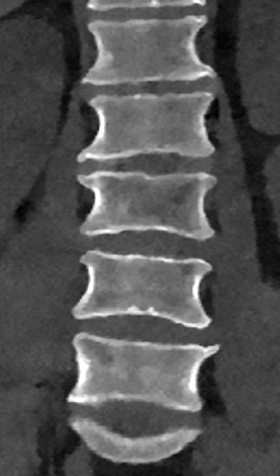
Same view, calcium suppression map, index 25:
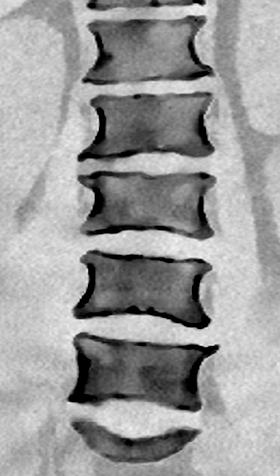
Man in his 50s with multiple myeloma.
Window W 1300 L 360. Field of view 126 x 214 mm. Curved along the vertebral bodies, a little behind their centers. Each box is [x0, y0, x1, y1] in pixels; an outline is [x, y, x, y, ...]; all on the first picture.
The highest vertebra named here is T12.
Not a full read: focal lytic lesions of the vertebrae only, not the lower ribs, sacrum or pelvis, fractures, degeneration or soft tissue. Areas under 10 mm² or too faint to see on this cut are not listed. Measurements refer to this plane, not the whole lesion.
First image: coronal reconstruction of a spine CT, virtual monoenergetic reconstruction at 40 keV; unenhanced low-dose dual-energy scan.
The image shows T12 to L5.
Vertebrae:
T12: [88, 0, 205, 9]
L1: [82, 17, 213, 84]
L2: [78, 92, 213, 160]
L3: [78, 172, 215, 238]
L4: [73, 251, 211, 326]
L5: [69, 334, 218, 410]
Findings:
Lytic lesion, 1.2 x 0.7 cm, at [171, 183, 192, 204].
In all, one lytic lesion on this image.